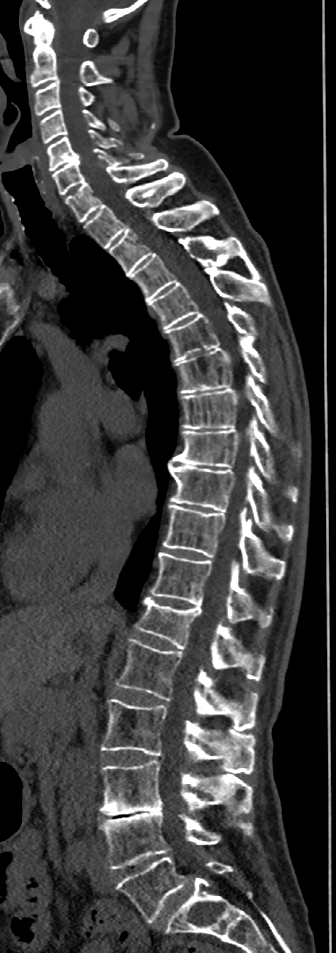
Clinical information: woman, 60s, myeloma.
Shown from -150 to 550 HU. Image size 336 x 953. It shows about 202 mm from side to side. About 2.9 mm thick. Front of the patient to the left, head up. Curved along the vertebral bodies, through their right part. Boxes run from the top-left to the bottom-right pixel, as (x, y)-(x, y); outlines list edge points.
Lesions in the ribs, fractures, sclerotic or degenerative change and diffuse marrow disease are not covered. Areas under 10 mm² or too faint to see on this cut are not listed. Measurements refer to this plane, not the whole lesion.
Spine CT, sagittal reformat, standard (polyenergetic) image; unenhanced low-dose dual-energy scan.
The image shows C1 to L5.
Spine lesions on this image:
7 by 5 mm lytic lesion, at (59, 177)-(68, 187). 6 by 4 mm lytic lesion, at (90, 224)-(97, 232). 16 by 8 mm lytic lesion, at (191, 242)-(214, 258); about 20 HU inside. 12 by 5 mm lytic lesion, in 2 parts (size of the first), (183, 341)-(201, 350) and (196, 324)-(208, 340); about 0 HU inside. 11 by 6 mm lytic lesion, in 2 parts (size of the first), (197, 357)-(206, 374) and (190, 367)-(195, 377); about -50 HU inside. Lytic lesion, 6 by 3 mm, at (217, 367)-(221, 377). 14 by 6 mm lytic lesion, in 2 parts (size of the first), (188, 401)-(198, 424) and (202, 403)-(206, 421). Lytic lesion, 11 by 5 mm, at (194, 439)-(202, 456). 12 by 6 mm lytic lesion, in 3 parts (size of the first), (209, 474)-(219, 494), (187, 478)-(197, 490) and (202, 486)-(208, 494); about 40 HU inside. 20 by 7 mm lytic lesion, at (171, 513)-(182, 544). Lytic lesion, 5 by 3 mm, at (197, 537)-(202, 544). Lytic lesion, 20 by 7 mm, at (159, 561)-(177, 591); about 30 HU inside. 8 by 6 mm lytic lesion, in 2 parts (size of the first), (141, 670)-(154, 680) and (151, 679)-(155, 689). 19 by 11 mm lytic lesion, at (119, 709)-(136, 738); about -40 HU inside. Lytic lesion, 12 by 5 mm, at (126, 770)-(137, 788); about 0 HU inside. 8 by 6 mm lytic lesion, at (235, 789)-(245, 800). 7 by 4 mm lytic lesion, at (137, 845)-(145, 852). 6 by 3 mm lytic lesion, at (145, 879)-(152, 886).
Total: 18 lytic lesions.